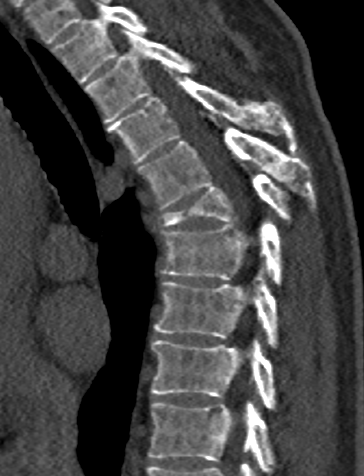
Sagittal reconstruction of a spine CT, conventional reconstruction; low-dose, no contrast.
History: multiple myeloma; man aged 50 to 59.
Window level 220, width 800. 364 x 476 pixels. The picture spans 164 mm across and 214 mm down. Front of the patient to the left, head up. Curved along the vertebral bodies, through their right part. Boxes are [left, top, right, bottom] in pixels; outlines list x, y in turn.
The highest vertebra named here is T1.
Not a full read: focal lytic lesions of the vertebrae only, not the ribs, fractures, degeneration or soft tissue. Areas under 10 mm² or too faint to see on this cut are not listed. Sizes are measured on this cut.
Levels shown: T1 to T11.
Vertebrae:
T1: [25, 0, 109, 43]
T2: [54, 5, 146, 82]
T3: [86, 32, 192, 122]
T4: [108, 78, 296, 162]
T5: [138, 127, 315, 208]
T6: [164, 175, 289, 225]
T7: [164, 224, 280, 282]
T8: [156, 275, 276, 344]
T9: [151, 338, 274, 408]
T10: [149, 403, 274, 471]
T11: [147, 463, 250, 475]
Spine lesions on this image:
Focal osteolytic lesion, 5 mm, at [104, 78, 114, 87].
Focal osteolytic lesion, 5 mm, at [178, 177, 189, 183].
Focal osteolytic lesion, 5 mm, at [173, 237, 181, 247].
Focal osteolytic lesion, 5 mm, at [214, 301, 223, 309].
Focal osteolytic lesion, 7 mm, at [182, 350, 191, 363].
Focal osteolytic lesion, 6 mm, at [197, 353, 209, 363].
Focal osteolytic lesion, 7 mm, at [208, 406, 221, 416].